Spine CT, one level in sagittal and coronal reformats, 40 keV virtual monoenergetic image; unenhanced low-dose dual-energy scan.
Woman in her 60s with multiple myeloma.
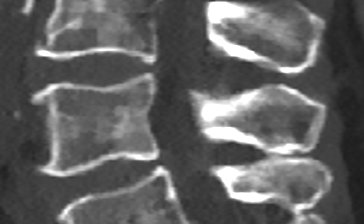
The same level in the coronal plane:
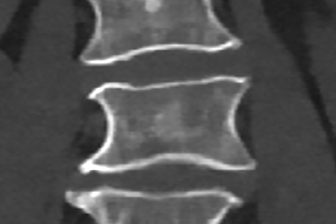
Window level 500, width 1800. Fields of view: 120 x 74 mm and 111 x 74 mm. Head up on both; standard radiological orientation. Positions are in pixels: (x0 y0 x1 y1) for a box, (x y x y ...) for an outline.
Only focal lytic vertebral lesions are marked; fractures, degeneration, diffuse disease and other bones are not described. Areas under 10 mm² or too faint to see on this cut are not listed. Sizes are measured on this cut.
Lumbar spine.
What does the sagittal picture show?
- 14 x 9 mm osteolytic lesion, outline (83 133 92 133 95 142 112 146 96 157 83 159 71 149 79 144).
- 8 x 6 mm osteolytic lesion, at (290 115 309 140).
- Partly shown osteolytic lesion, outline (157 177 164 179 164 199 179 216 178 223 171 223 165 217 164 209 153 208 157 190 153 182).
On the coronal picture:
9 x 6 mm osteolytic lesion, at (138 137 165 156).
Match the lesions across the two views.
Sagittal (71 133 112 159) matches coronal (138 137 165 156); AP 14 mm, transverse 9 mm, craniocaudal 9 mm.